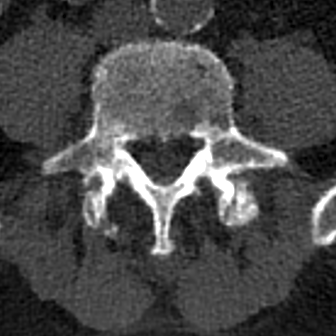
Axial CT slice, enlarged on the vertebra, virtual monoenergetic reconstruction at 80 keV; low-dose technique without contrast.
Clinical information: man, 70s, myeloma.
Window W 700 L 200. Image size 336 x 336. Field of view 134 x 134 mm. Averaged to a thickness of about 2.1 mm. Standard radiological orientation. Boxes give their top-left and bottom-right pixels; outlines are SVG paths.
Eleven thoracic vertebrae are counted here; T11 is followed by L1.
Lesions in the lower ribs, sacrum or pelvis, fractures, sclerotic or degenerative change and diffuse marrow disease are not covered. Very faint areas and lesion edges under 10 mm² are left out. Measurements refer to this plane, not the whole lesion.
Lumbar spine.
Level: L5.
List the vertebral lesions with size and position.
1.2 x 1.0 cm lytic lesion, outline M181 101H188L196 106V115L199 120L192 128L173 118V109Z. Lytic lesion, 0.8 x 0.5 cm, at x1=210 y1=114 x2=228 y2=127.
In all, two lytic lesions on this image. The largest measures 1.2 x 1.0 cm.